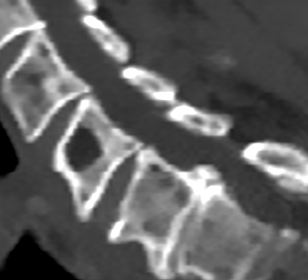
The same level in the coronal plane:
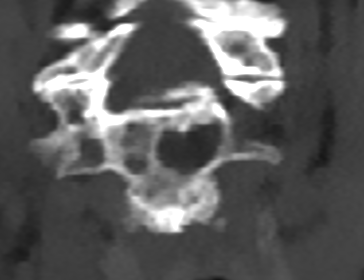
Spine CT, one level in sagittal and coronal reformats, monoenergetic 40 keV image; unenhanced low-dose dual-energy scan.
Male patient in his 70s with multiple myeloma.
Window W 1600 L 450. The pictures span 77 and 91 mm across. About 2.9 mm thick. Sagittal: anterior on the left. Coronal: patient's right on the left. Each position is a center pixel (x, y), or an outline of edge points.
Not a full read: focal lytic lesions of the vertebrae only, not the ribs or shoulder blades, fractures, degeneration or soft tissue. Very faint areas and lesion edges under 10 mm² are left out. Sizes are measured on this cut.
The pictures show the cervical and thoracic spine.
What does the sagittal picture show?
Lytic lesion, 7 x 4 mm, at center (29, 79).
Lytic lesion, 12 x 8 mm, at center (82, 148).
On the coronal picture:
Lytic lesion, 6 x 4 mm, seen as 2 separate areas, of which the first was measured, center (135, 163) and center (131, 134).
Lytic lesion, 17 x 12 mm, at center (189, 148).
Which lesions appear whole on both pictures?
The lesion at center (82, 148) (sagittal) is the one at center (189, 148) (coronal).